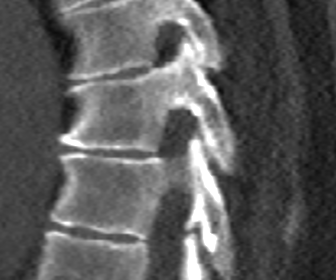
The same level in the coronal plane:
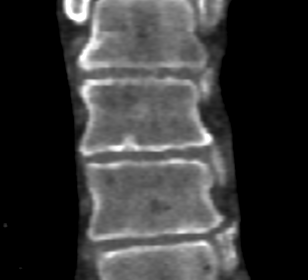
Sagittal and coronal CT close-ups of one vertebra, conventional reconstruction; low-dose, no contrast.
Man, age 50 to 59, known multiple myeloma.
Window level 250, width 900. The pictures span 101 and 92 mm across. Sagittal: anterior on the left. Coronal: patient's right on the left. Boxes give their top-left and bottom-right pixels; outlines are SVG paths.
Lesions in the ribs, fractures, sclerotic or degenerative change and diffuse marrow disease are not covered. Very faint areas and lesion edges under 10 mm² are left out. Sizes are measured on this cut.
The pictures show the thoracic spine.
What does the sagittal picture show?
No lytic lesion is recorded on this cut.
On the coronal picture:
7 x 4 mm focal osteolytic lesion, at x1=148 y1=200 x2=169 y2=213.